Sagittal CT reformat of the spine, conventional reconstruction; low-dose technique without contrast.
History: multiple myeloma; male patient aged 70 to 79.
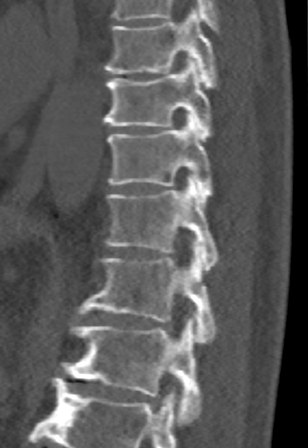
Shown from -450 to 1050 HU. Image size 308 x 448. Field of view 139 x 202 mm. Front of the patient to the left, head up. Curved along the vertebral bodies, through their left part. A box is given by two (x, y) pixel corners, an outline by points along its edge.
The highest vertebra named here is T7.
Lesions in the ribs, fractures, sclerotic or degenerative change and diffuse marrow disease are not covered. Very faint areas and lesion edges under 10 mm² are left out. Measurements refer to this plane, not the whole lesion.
The image shows T7 to L2.
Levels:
T7: (113, 0)-(218, 30); T8: (105, 11)-(218, 88); T9: (104, 60)-(211, 138); T10: (107, 118)-(211, 202); T11: (104, 178)-(218, 270); T12: (78, 244)-(216, 343); L1: (63, 319)-(201, 423); L2: (28, 377)-(177, 447)
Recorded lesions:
- Focal osteolytic lesion, 0.7 x 0.4 cm, at (126, 93)-(138, 105).